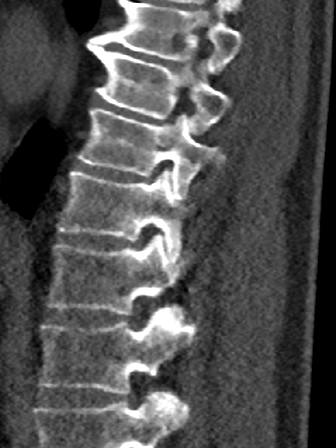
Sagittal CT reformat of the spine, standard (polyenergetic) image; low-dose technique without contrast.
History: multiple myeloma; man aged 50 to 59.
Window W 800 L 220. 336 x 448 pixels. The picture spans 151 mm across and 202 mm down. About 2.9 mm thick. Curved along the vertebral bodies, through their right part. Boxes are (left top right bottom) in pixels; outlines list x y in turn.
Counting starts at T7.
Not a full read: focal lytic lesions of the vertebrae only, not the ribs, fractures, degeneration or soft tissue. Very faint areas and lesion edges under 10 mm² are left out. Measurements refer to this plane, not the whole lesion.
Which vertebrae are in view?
The image shows T7 to L2.
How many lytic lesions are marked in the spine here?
Three osteolytic lesions.
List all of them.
- 10 mm osteolytic lesion, at (171 32 185 52).
- 6 mm osteolytic lesion, at (116 287 129 296).
- 8 mm osteolytic lesion, at (56 333 68 349).